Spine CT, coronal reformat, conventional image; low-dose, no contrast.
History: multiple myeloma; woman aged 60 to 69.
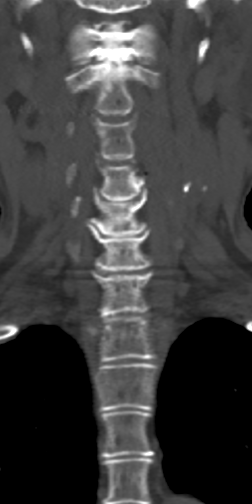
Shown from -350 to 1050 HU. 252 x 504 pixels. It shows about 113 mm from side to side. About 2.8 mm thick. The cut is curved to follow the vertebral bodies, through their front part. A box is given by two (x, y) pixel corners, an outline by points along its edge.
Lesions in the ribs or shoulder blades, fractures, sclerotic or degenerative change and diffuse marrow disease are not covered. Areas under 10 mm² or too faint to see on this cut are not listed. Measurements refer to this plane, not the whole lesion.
Levels shown: C1 to T4.
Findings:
[{"label": "lytic lesion", "size": "5 mm", "location": "(116, 436)-(122, 445)"}]